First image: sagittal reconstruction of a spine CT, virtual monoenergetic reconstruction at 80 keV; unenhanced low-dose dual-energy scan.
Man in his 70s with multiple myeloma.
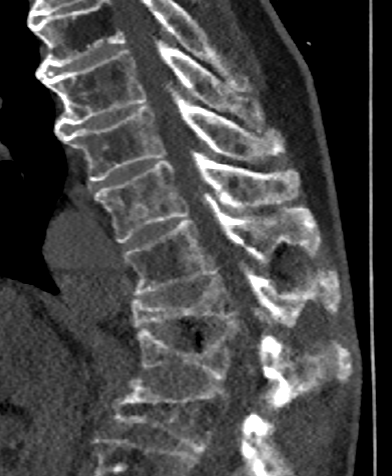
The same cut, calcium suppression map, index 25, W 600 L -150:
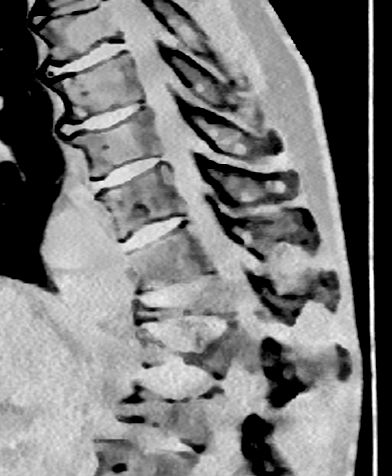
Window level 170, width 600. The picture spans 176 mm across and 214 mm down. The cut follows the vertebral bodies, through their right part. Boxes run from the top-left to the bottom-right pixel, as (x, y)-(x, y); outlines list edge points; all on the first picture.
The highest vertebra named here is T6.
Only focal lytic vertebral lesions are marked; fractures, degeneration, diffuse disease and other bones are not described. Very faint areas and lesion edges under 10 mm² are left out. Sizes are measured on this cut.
The image shows T6 to L3.
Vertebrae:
T6: (29, 0)-(77, 20)
T7: (29, 0)-(249, 91)
T8: (36, 45)-(260, 124)
T9: (55, 92)-(282, 181)
T10: (94, 154)-(299, 242)
T11: (125, 195)-(320, 294)
T12: (132, 272)-(338, 325)
L1: (138, 322)-(349, 405)
L2: (116, 382)-(283, 475)
L3: (94, 440)-(193, 475)
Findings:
| Finding | Size | Location |
|---|---|---|
| focal osteolytic lesion | 2.7 x 1.5 cm | outline (102, 4) (106, 4) (113, 10) (112, 21) (115, 32) (86, 44) (83, 50) (66, 46) (68, 42) (64, 37) (64, 31) (68, 24) (78, 16) (98, 11) |
| focal osteolytic lesion | 0.9 x 0.6 cm | in 2 parts (size of the first), (77, 76)-(95, 88) and (90, 95)-(103, 100) |
| focal osteolytic lesion | 0.6 x 0.5 cm | (112, 69)-(122, 79) |
| focal osteolytic lesion | 0.8 x 0.5 cm | (103, 150)-(119, 161) |
| focal osteolytic lesion | 1.4 x 0.5 cm | (121, 403)-(152, 415) |
| focal osteolytic lesion | partly shown | (137, 462)-(156, 475) |